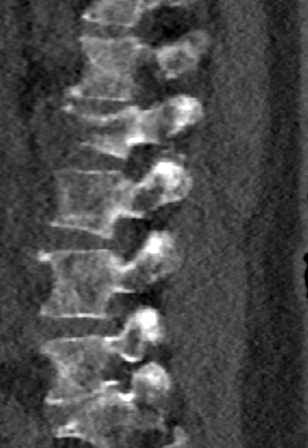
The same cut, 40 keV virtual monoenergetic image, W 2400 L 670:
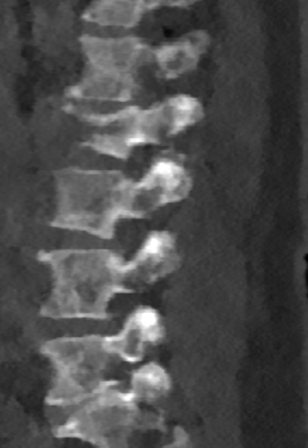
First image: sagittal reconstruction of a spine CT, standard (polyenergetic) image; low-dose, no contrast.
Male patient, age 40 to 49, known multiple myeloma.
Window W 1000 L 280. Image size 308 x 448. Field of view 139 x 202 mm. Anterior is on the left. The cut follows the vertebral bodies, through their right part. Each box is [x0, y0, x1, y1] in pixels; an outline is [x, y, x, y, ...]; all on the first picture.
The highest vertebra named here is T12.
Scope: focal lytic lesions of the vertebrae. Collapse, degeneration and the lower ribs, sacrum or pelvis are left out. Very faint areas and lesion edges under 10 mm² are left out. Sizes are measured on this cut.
Vertebrae in view: T12 to L5.
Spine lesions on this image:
27 x 12 mm focal lytic lesion, outline [67, 114, 72, 114, 80, 122, 86, 122, 91, 126, 106, 126, 110, 122, 119, 121, 124, 124, 124, 131, 103, 134, 93, 133, 89, 138, 82, 141, 72, 140, 71, 139, 75, 135, 75, 129, 67, 118]. Focal lytic lesion, 7 x 5 mm, at [158, 125, 170, 138]. 9 x 7 mm focal lytic lesion, seen as 2 separate areas, of which the first was measured, [86, 198, 105, 213] and [88, 220, 100, 227]. Focal lytic lesion, 8 x 5 mm, at [80, 292, 96, 303].
Summary: four focal lytic lesions. Largest: 27 x 12 mm.